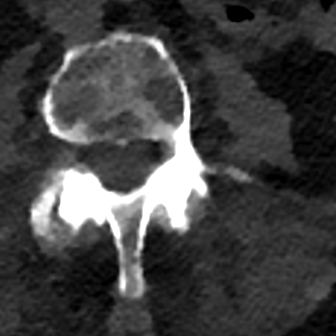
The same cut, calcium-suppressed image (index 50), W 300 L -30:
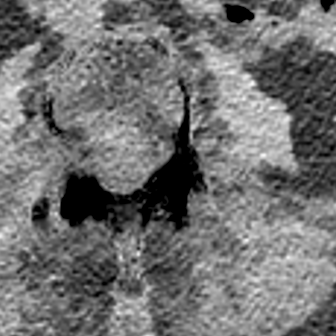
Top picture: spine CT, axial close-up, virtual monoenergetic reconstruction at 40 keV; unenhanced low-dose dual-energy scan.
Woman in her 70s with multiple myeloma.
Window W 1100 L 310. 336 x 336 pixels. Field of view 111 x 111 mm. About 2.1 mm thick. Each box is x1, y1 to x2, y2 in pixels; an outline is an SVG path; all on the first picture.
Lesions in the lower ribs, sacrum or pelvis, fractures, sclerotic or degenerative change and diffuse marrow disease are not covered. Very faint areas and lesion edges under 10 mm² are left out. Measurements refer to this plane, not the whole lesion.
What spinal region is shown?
Region: lumbar spine.
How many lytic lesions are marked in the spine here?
Three focal lytic lesions.
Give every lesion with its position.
Focal lytic lesion, 0.6 x 0.3 cm, at x1=123 y1=233 x2=133 y2=249.
Focal lytic lesion, 1.6 x 1.2 cm, at x1=143 y1=77 x2=183 y2=120.
Focal lytic lesion, 0.6 x 0.4 cm, at x1=144 y1=48 x2=157 y2=64.